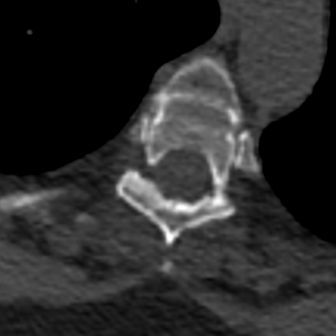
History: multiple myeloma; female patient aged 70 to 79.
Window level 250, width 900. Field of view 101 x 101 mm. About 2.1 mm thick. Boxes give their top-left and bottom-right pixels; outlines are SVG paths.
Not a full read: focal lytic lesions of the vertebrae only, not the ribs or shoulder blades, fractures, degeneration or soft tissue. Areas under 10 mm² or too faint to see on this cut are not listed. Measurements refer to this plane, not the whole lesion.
Transverse CT image centered on the spine, conventional image; non-contrast, dual-layer spectral CT.
The slice lies in the thoracic spine.
The slice cuts parts of T3 and T4.
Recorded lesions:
No focal lytic lesion is marked on this image.